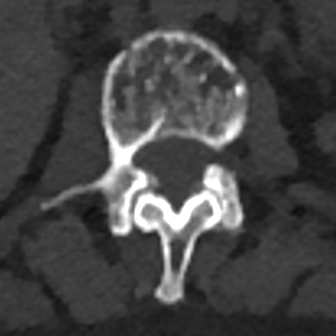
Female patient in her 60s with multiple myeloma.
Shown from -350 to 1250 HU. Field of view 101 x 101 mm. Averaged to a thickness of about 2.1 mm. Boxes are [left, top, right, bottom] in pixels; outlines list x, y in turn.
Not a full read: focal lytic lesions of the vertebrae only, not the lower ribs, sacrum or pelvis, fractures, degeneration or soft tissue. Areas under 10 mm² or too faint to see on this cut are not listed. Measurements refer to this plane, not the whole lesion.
Axial CT of the spine, zoomed in, 40 keV virtual monoenergetic image; low-dose technique without contrast.
The slice lies in the lumbar spine.
The slice cuts parts of L1 and L2.
Vertebra: [46, 31, 248, 235].
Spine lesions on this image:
2.8 x 1.8 cm focal osteolytic lesion, in 3 parts (size of the first), outline [157, 39, 163, 41, 166, 49, 144, 81, 144, 90, 151, 93, 157, 88, 161, 71, 165, 67, 179, 80, 180, 87, 176, 94, 167, 91, 166, 105, 157, 98, 147, 107, 147, 126, 141, 131, 132, 126, 137, 114, 135, 88, 127, 85, 122, 90, 124, 110, 120, 111, 112, 96, 112, 85, 122, 68, 129, 76, 135, 74, 141, 65, 142, 54], outline [200, 50, 208, 54, 211, 66, 221, 67, 234, 80, 234, 85, 228, 91, 222, 92, 215, 85, 207, 96, 201, 95, 200, 85, 206, 81, 206, 74, 187, 70, 187, 65, 194, 54] and [174, 44, 186, 56].